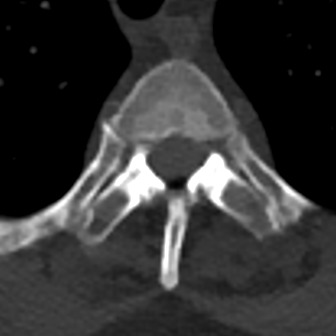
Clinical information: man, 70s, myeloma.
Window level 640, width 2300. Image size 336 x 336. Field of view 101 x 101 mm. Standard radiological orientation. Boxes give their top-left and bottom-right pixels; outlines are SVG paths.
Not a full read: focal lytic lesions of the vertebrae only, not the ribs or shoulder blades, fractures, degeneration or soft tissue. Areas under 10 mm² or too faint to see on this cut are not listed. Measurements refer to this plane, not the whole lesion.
Spine CT, axial close-up, 40 keV virtual monoenergetic image; low-dose, no contrast.
Region: thoracic spine.
Levels in the slice: T3 and T4.
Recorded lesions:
No lytic lesion is recorded on this cut.